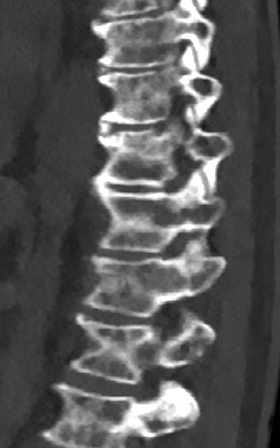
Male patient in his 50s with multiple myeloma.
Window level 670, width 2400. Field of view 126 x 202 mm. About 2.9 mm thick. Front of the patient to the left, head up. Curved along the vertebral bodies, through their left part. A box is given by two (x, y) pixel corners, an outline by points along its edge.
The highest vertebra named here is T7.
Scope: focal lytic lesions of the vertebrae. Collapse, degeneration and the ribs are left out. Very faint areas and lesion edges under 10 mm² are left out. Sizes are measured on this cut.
Sagittal CT reformat of the spine, 40 keV virtual monoenergetic image; unenhanced low-dose dual-energy scan.
Vertebrae in view: T7 to L2.
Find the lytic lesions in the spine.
| Label | Size on this cut | Position |
|---|---|---|
| focal lytic lesion | 5 mm | (136, 1)-(146, 9) |
| focal lytic lesion | 13 mm | (141, 45)-(167, 62) |
| focal lytic lesion | 8 mm | (148, 107)-(165, 115) |
| focal lytic lesion | 22 mm | (116, 161)-(165, 178) |
| focal lytic lesion | 29 mm | in 2 parts (size of the first), outline (120, 199) (153, 201) (163, 205) (171, 214) (176, 215) (179, 221) (172, 223) (157, 223) (153, 219) (151, 213) (141, 211) (122, 213) (117, 207) (117, 202) and (111, 234)-(129, 245) |
| focal lytic lesion | 12 mm | in 2 parts (size of the first), (132, 263)-(155, 287) and (98, 293)-(109, 303) |
| focal lytic lesion | 6 mm | (84, 357)-(95, 365) |
| focal lytic lesion | 6 mm | in 3 parts (size of the first), (114, 332)-(125, 344), (99, 329)-(110, 334) and (133, 330)-(141, 337) |
| focal lytic lesion | 9 mm | (106, 365)-(125, 375) |
| focal lytic lesion | 16 mm | in 3 parts (size of the first), (96, 401)-(127, 421), (88, 432)-(107, 447) and (73, 397)-(87, 403) |